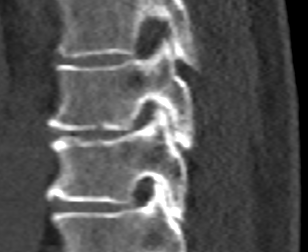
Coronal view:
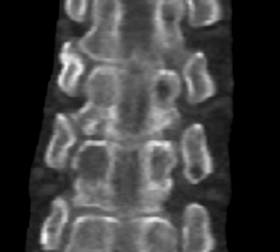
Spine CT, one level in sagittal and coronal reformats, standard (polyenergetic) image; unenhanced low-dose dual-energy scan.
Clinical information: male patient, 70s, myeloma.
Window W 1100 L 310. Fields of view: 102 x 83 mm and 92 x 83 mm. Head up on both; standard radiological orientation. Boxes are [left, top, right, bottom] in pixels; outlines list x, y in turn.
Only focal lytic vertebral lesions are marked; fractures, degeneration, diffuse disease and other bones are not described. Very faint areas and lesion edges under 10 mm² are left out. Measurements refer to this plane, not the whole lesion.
The pictures show the thoracic spine.
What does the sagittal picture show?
Focal osteolytic lesion, 8 x 6 mm, at [127, 71, 149, 89].
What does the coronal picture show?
Focal osteolytic lesion, 6 x 4 mm, at [156, 81, 167, 99]. Focal osteolytic lesion, 12 x 10 mm, outline [90, 146, 99, 148, 108, 160, 105, 175, 96, 179, 85, 178, 81, 175, 76, 177, 74, 174, 79, 168, 79, 156].
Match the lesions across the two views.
Sagittal [127, 71, 149, 89] matches coronal [156, 81, 167, 99]; AP 7 mm, transverse 4 mm, craniocaudal 6 mm.